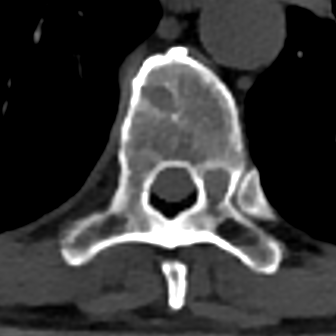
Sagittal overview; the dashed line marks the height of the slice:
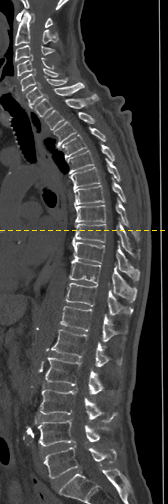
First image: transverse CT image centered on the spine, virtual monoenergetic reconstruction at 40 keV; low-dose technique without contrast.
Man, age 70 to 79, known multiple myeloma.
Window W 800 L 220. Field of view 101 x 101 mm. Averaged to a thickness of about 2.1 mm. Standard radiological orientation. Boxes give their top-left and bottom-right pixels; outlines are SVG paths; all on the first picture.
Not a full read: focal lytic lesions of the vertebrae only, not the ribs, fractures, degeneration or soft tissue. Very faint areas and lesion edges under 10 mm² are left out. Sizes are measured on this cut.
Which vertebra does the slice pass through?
Levels in the slice: T7 and T8.
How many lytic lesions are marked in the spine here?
Two focal lytic lesions.
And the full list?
- Focal lytic lesion, 10 by 7 mm, at x1=141 y1=86 x2=171 y2=110.
- Focal lytic lesion, 10 by 6 mm, at x1=206 y1=171 x2=224 y2=203.